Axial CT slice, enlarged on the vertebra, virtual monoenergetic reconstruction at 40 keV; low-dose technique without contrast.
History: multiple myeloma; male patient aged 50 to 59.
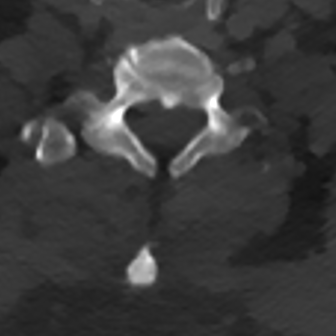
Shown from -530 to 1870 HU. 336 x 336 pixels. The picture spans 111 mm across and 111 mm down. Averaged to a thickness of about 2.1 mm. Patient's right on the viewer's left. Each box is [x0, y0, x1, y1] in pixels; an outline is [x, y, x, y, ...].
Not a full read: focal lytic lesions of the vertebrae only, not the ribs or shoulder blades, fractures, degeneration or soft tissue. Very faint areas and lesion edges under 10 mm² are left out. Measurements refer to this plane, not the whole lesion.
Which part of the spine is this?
Cervical and thoracic spine.
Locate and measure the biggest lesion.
No lytic lesion is recorded on this cut.